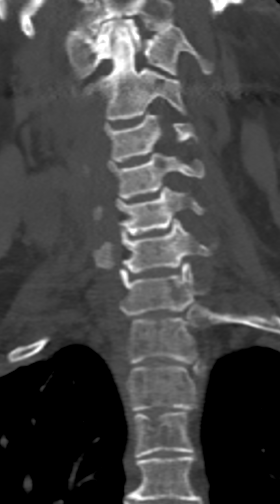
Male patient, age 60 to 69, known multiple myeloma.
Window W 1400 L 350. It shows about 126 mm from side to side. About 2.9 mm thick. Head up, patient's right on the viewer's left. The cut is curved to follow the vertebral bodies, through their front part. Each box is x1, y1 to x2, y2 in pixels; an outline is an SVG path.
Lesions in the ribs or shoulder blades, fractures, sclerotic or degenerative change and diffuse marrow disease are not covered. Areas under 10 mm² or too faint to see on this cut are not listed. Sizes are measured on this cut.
Coronal reconstruction of a spine CT, conventional image; low-dose, no contrast.
Levels shown: C1 to T4.
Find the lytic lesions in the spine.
4 x 3 mm osteolytic lesion, at x1=155 y1=161 x2=164 y2=167. 11 x 7 mm osteolytic lesion, at x1=167 y1=279 x2=183 y2=300. 9 x 6 mm osteolytic lesion, at x1=134 y1=333 x2=147 y2=352. Osteolytic lesion, 6 x 3 mm, at x1=181 y1=346 x2=192 y2=353. 7 x 3 mm osteolytic lesion, at x1=135 y1=375 x2=142 y2=390. 7 x 5 mm osteolytic lesion, at x1=177 y1=375 x2=188 y2=389. 6 x 5 mm osteolytic lesion, at x1=148 y1=415 x2=159 y2=426. Osteolytic lesion, 15 x 9 mm, outline M163 427L166 429V435L168 437L174 436V432L176 431L179 432V439L171 445L157 442L153 446H150V437H159Z.
Summary: eight osteolytic lesions. Largest: 15 x 9 mm.